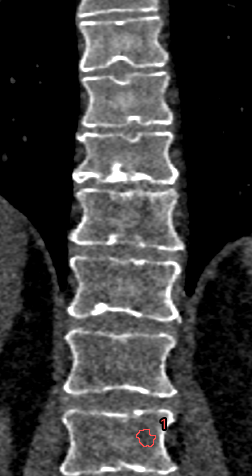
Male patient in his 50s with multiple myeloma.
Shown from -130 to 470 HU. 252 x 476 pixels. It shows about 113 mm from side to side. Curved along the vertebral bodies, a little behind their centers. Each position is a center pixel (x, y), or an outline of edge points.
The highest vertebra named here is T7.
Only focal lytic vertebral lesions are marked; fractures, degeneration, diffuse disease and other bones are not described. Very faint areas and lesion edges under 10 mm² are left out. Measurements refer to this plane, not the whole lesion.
Coronal reconstruction of a spine CT, conventional reconstruction; low-dose technique without contrast.
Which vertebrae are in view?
Vertebrae in view: T7 to L2.
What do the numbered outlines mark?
1. 0.8 x 0.6 cm focal osteolytic lesion, at center (145, 437).